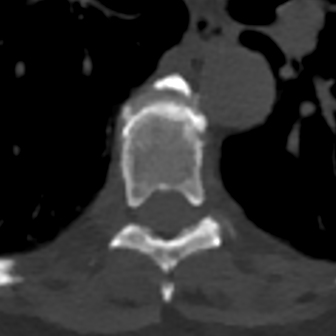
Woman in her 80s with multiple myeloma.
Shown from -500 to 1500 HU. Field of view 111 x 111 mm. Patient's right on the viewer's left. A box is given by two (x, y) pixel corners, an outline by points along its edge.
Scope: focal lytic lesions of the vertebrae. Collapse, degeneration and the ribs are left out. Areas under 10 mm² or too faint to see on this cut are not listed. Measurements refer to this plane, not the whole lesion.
Transverse CT image centered on the spine, monoenergetic 40 keV image; low-dose, no contrast.
Thoracic spine.
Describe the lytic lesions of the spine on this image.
No focal lytic lesion is marked on this image.